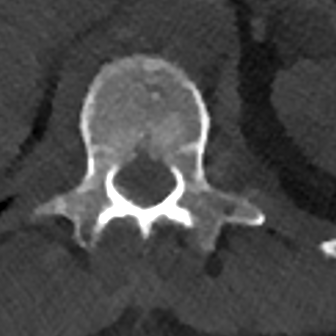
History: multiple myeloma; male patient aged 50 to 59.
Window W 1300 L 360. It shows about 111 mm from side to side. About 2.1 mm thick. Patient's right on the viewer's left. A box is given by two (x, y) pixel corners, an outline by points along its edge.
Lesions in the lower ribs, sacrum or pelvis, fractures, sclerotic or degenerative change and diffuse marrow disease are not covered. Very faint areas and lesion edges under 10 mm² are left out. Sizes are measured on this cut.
Axial CT of the spine, zoomed in, virtual monoenergetic reconstruction at 40 keV; low-dose, no contrast.
The slice lies in the lumbar spine.
The vertebra's cross-section is at (60, 56)-(263, 249).
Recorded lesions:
Lytic lesion, 6 by 2 mm, at (144, 84)-(161, 91).
Summary: one lytic lesion.